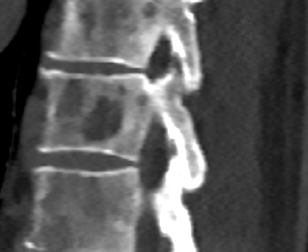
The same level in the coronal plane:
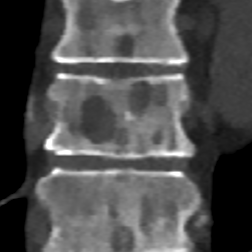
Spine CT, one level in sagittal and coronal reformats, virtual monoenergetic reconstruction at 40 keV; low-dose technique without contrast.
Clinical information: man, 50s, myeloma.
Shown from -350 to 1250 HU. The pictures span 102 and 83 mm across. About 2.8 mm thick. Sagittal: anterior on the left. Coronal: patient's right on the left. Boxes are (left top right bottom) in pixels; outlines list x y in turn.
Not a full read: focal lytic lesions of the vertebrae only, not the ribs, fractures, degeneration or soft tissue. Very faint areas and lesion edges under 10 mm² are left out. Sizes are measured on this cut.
Region: thoracic spine.
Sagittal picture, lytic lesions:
12 by 5 mm lytic lesion, outline (90 2 94 3 95 7 95 23 89 31 90 39 88 39 87 25 79 14 86 11 87 4).
16 by 12 mm lytic lesion, in 2 parts (size of the first), (82 96 120 140) and (56 79 83 116).
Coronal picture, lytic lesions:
12 by 8 mm lytic lesion, at (116 31 143 57).
18 by 15 mm lytic lesion, at (69 95 120 143).
14 by 11 mm lytic lesion, at (126 81 166 115).